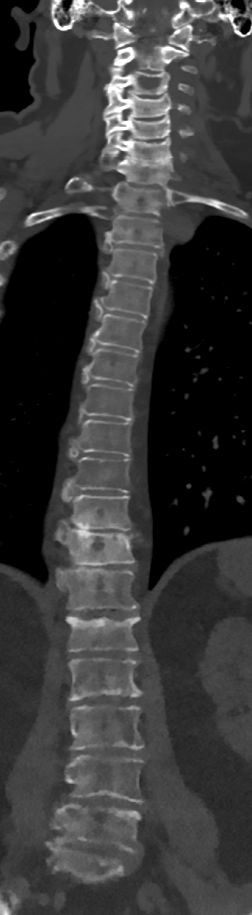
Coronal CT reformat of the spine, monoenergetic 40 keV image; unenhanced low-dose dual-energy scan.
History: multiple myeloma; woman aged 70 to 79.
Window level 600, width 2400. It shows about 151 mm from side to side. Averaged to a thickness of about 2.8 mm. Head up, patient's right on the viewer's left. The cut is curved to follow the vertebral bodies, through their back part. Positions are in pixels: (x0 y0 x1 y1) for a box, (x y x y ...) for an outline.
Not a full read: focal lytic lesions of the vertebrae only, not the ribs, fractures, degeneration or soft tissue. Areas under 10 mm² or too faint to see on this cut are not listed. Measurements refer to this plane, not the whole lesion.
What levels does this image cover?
The image shows C1 to L5.
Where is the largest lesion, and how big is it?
13 by 7 mm osteolytic lesion, at (139 76 160 88).
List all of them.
13 by 7 mm osteolytic lesion, at (139 76 160 88).
7 by 6 mm osteolytic lesion, at (124 732 134 743).
10 by 7 mm osteolytic lesion, at (91 813 107 824).